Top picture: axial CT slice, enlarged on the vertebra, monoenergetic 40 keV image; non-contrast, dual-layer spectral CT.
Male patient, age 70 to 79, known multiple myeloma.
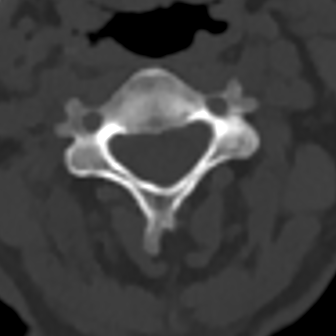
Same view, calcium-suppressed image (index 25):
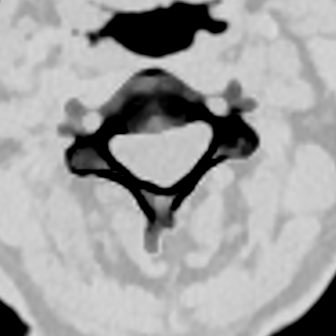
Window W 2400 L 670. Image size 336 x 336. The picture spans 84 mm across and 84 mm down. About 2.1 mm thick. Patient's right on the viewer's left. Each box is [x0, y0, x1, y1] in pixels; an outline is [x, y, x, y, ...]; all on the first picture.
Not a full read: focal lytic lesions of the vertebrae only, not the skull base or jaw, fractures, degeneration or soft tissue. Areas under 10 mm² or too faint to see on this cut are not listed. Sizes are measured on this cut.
Cervical spine.
Level: C3.
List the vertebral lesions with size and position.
No focal lytic lesion is marked on this image.